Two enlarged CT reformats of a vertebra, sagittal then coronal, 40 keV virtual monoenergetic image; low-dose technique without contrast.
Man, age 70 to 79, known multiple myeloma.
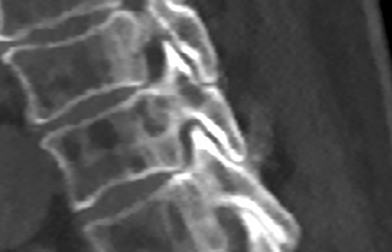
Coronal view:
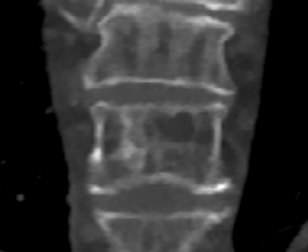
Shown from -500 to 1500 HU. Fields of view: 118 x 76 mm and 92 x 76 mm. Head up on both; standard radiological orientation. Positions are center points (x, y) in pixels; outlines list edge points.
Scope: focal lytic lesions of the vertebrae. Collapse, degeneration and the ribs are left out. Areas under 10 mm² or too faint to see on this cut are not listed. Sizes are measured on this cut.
The pictures show the thoracic spine.
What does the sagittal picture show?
[{"label": "osteolytic lesion", "size": "partly shown", "location": "center (15, 11)"},
{"label": "osteolytic lesion", "size": "2.2 x 1.4 cm", "location": "outline (80, 45) (87, 49) (90, 59) (97, 66) (98, 83) (73, 94) (53, 86) (48, 90) (51, 104) (44, 106) (32, 88) (32, 78) (26, 73) (26, 68) (32, 66) (45, 71) (48, 76) (45, 83) (50, 85) (60, 75) (71, 75) (74, 70) (72, 60) (75, 50)"},
{"label": "osteolytic lesion", "size": "2.2 x 1.7 cm", "location": "in 2 parts (size of the first), outline (99, 119) (107, 120) (119, 134) (119, 141) (113, 148) (113, 153) (122, 160) (122, 169) (112, 174) (100, 175) (93, 189) (86, 190) (84, 178) (65, 155) (62, 140) (72, 135) (80, 144) (80, 166) (83, 169) (94, 168) (107, 153) (106, 149) (93, 145) (88, 135) (88, 126) and center (136, 162)"},
{"label": "osteolytic lesion", "size": "1.1 x 0.6 cm", "location": "outline (141, 99) (145, 100) (145, 114) (155, 121) (153, 134) (147, 130) (140, 118) (132, 115) (134, 105)"},
{"label": "osteolytic lesion", "size": "partly shown", "location": "in 2 parts, center (140, 236) and center (176, 221)"}]
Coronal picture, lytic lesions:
[{"label": "osteolytic lesion", "size": "1.0 x 0.5 cm", "location": "center (126, 52)"},
{"label": "osteolytic lesion", "size": "1.2 x 0.5 cm", "location": "center (195, 56)"},
{"label": "osteolytic lesion", "size": "1.2 x 0.5 cm", "location": "in 2 parts (size of the first), center (111, 134) and center (118, 169)"},
{"label": "osteolytic lesion", "size": "2.6 x 2.0 cm", "location": "center (179, 146)"}]
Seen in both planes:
The lesion at center (62, 75) (sagittal) is the one at center (195, 56) (coronal): 22 mm front to back, 6 mm side to side, 18 mm tall.